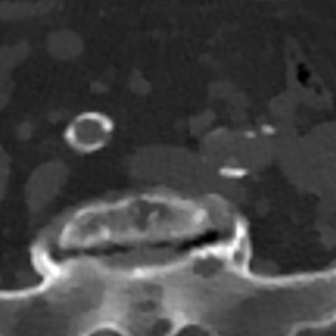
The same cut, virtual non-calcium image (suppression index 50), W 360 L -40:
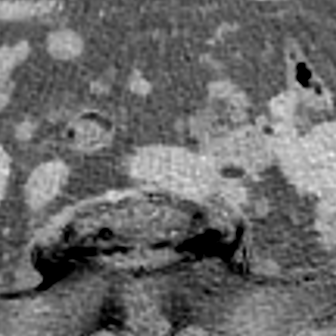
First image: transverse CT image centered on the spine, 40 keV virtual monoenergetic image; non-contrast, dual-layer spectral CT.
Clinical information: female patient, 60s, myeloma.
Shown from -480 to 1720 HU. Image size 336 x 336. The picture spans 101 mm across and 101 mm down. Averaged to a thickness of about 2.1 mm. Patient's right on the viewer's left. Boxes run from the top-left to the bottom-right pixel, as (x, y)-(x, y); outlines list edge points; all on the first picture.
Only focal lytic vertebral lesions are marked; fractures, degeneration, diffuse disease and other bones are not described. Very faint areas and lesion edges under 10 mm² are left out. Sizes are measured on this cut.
Region: lumbar spine.
Vertebra: (62, 194)-(205, 249).
Findings:
1.0 x 0.7 cm focal lytic lesion, outline (141, 200) (159, 203) (166, 211) (162, 213) (153, 209) (145, 218) (145, 226) (138, 227) (134, 223) (134, 217) (139, 211) (137, 204).
Total: one focal lytic lesion.